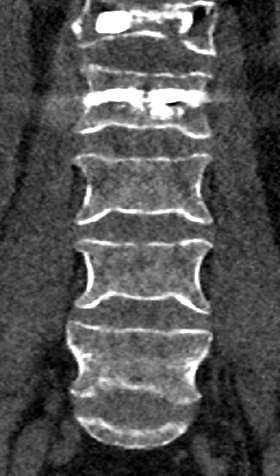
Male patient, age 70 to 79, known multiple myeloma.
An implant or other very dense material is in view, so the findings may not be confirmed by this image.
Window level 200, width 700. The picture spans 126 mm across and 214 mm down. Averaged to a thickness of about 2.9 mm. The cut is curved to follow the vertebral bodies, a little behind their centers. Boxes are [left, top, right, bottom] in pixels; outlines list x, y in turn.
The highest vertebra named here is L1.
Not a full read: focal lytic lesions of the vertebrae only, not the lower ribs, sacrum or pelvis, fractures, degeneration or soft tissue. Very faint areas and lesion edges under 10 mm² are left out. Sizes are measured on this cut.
Coronal CT reformat of the spine, standard (polyenergetic) image; low-dose, no contrast.
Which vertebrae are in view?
Levels shown: L1 to L5.
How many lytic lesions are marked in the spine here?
One lytic lesion.
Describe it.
9 x 5 mm lytic lesion, in 2 parts (size of the first), [178, 180, 190, 197] and [172, 163, 181, 175].